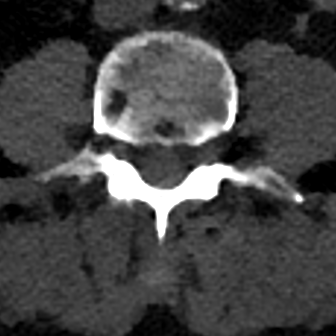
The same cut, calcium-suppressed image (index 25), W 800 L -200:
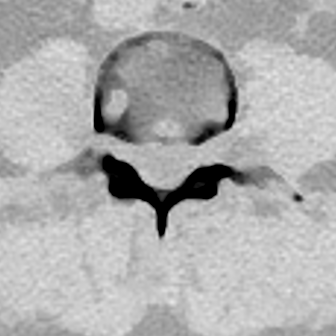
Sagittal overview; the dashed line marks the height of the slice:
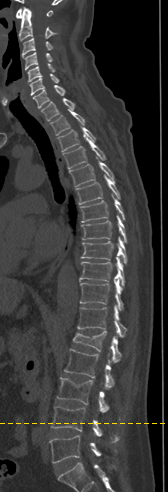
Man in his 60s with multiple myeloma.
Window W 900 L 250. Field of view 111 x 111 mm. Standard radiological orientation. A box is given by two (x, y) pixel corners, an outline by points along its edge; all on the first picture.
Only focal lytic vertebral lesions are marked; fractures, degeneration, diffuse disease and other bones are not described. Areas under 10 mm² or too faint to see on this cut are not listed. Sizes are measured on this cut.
First image: spine CT, axial close-up, monoenergetic 40 keV image; non-contrast, dual-layer spectral CT.
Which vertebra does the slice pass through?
This is L4.
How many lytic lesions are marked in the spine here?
Two osteolytic lesions.
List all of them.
- 8 x 6 mm osteolytic lesion, outline (113, 90) (119, 90) (126, 96) (126, 104) (119, 112) (110, 112) (107, 109) (112, 102).
- 10 x 5 mm osteolytic lesion, at (153, 122)-(181, 136).